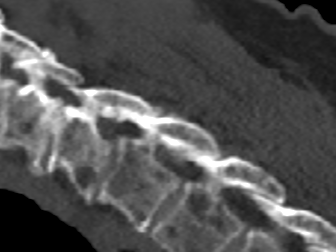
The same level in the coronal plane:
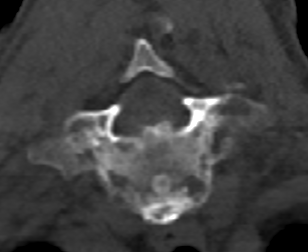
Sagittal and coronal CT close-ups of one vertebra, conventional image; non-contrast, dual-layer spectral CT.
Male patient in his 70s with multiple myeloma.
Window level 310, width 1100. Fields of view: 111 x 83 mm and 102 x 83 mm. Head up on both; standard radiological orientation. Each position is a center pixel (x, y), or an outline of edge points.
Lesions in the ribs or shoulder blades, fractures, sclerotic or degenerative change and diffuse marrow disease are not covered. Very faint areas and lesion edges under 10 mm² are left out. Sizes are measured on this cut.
The pictures show the cervical and thoracic spine.
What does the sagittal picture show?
- 4 x 3 mm osteolytic lesion, at center (25, 128).
- 8 x 6 mm osteolytic lesion, at center (85, 176).
- 16 x 8 mm osteolytic lesion, outline (198, 192) (204, 194) (208, 202) (204, 213) (206, 218) (218, 215) (218, 208) (222, 209) (221, 230) (209, 222) (200, 222) (188, 208) (188, 197).
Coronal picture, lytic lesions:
7 x 4 mm osteolytic lesion, at center (117, 179).
8 x 6 mm osteolytic lesion, at center (193, 185).
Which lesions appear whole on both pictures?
Sagittal center (85, 176) matches coronal center (193, 185).